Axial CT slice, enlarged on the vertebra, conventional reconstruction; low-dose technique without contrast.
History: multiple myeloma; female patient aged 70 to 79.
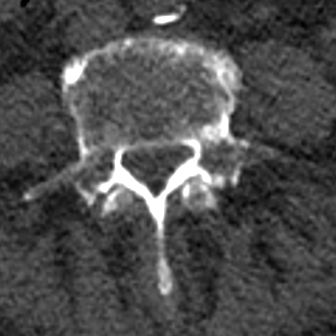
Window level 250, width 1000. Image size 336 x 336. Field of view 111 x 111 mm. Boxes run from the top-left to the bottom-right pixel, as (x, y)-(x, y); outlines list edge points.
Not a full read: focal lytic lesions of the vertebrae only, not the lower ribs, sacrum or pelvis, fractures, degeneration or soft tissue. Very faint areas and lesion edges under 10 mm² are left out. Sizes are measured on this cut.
Lumbar spine.
The vertebra's cross-section is at (26, 39)-(272, 293).
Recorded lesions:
Lytic lesion, 0.8 x 0.6 cm, at (139, 118)-(163, 139).
Summary: one lytic lesion.